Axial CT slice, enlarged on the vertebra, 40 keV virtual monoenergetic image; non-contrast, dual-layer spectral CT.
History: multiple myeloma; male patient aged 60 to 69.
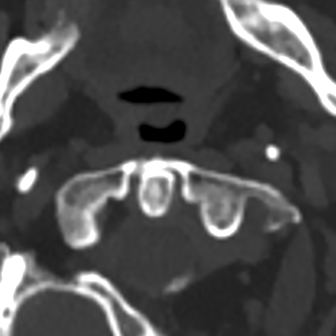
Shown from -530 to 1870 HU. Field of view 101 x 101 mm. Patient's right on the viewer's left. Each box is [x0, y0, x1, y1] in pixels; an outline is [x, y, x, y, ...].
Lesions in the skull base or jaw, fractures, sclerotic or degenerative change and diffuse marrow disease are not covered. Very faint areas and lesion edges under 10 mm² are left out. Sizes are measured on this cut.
Levels in the slice: C1 and C2.
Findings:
No focal lytic lesion is marked on this image.